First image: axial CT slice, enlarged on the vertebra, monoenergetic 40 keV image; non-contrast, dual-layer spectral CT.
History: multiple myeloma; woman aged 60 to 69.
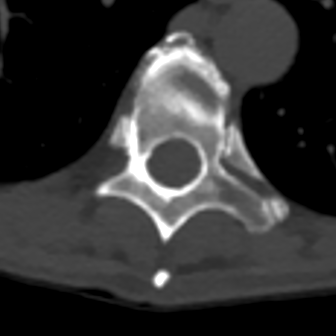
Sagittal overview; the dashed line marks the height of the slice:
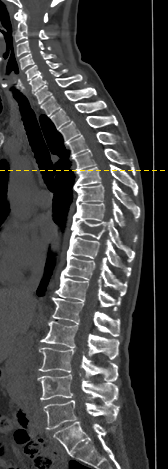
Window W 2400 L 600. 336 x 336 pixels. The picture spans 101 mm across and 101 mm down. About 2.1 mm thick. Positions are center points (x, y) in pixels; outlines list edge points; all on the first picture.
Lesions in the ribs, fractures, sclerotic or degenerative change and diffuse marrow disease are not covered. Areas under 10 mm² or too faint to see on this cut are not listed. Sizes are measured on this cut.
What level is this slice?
Levels in the slice: T5 and T6.
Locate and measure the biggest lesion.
No lytic lesion was outlined on this cut.